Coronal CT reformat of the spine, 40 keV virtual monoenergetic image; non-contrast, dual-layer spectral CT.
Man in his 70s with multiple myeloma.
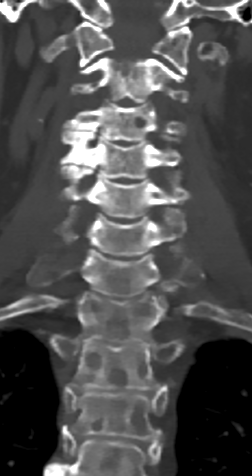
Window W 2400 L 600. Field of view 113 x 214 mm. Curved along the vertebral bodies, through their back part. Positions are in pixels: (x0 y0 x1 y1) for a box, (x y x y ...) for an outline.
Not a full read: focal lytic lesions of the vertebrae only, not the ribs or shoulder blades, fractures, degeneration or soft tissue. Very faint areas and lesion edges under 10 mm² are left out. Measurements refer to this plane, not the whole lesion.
Levels shown: C1 to T4.
Levels:
C1: (41 23 227 73); C2: (72 58 188 101); C3: (63 103 186 141); C4: (61 131 179 179); C5: (61 165 188 218); C6: (59 206 186 255); C7: (30 250 203 296); T1: (78 293 164 342); T2: (74 344 156 390); T3: (74 392 153 439); T4: (66 441 146 475)
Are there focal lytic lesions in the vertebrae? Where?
Osteolytic lesion, 5 by 4 mm, at (135 117 144 126). 11 by 6 mm osteolytic lesion, in 2 parts (size of the first), (106 271 129 283) and (111 286 129 293). Osteolytic lesion, 8 by 7 mm, at (85 353 100 368). 9 by 7 mm osteolytic lesion, at (109 369 127 385). 7 by 5 mm osteolytic lesion, at (137 361 147 376). Osteolytic lesion, 6 by 5 mm, at (91 418 101 430). Osteolytic lesion, 7 by 5 mm, at (111 399 125 409). Osteolytic lesion, 14 by 7 mm, at (130 404 147 435). Osteolytic lesion, 12 by 7 mm, at (100 448 120 467).
Summary: nine osteolytic lesions. The largest measures 14 by 7 mm.